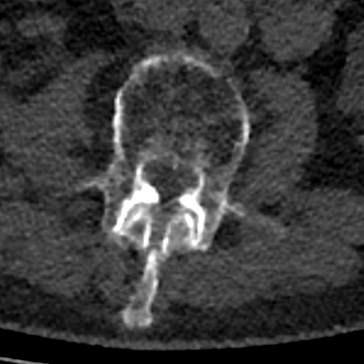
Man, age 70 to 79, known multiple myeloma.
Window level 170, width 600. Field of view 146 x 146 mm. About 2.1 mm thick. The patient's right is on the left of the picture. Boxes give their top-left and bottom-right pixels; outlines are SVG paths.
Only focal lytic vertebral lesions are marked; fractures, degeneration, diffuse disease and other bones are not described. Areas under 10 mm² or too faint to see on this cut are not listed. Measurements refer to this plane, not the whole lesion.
Spine CT, axial close-up, virtual monoenergetic reconstruction at 80 keV; low-dose technique without contrast.
Lumbar spine.
Vertebra: x1=80 y1=54 x2=269 y2=249.
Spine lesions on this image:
3.6 x 2.3 cm osteolytic lesion, in 4 parts (size of the first), outline M196 79L223 82L233 99L228 116L240 121L231 159L220 166L212 165L210 156L205 153L207 127L218 123L211 122L208 117H181L178 114L183 89Z, x1=124 y1=96 x2=152 y2=144, x1=144 y1=72 x2=161 y2=105 and x1=176 y1=65 x2=187 y2=83.